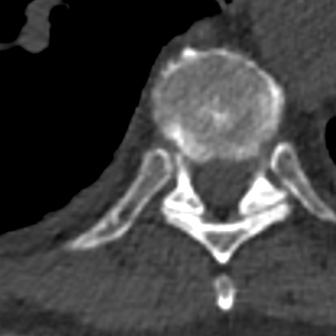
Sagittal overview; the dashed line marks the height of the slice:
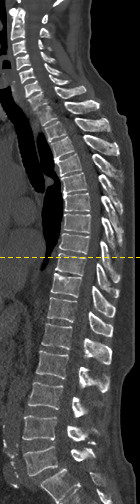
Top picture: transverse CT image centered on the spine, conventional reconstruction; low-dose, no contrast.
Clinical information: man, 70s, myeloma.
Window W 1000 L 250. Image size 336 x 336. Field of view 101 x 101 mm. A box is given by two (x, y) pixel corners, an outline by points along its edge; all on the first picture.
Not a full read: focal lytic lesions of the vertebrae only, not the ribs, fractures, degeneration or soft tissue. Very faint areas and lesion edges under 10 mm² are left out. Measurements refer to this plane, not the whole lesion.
The slice cuts parts of T7, T8 and T9.
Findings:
No lytic lesion was outlined on this cut.